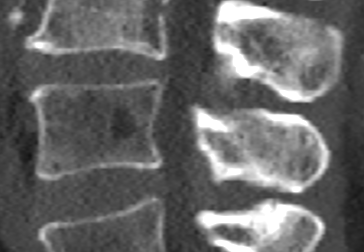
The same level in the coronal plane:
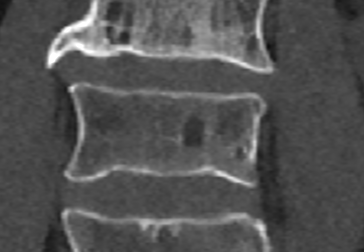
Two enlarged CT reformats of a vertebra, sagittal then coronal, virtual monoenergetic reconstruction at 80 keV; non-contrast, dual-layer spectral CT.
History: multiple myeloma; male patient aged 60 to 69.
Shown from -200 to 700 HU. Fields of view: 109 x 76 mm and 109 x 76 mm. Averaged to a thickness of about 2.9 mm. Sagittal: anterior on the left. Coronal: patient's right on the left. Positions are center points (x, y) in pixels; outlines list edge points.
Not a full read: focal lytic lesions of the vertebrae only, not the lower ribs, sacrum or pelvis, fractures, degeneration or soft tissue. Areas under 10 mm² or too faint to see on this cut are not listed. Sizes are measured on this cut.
The pictures show the lumbar spine.
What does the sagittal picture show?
Partly shown focal osteolytic lesion, in 2 parts, center (153, 8) and center (152, 35). Focal osteolytic lesion, 9 by 7 mm, at center (123, 124).
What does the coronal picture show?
Partly shown focal osteolytic lesion, in 2 parts, center (113, 9) and center (121, 37). Focal osteolytic lesion, 5 by 2 mm, at center (251, 45). Focal osteolytic lesion, 9 by 6 mm, at center (192, 131).
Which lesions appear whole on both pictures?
Sagittal center (123, 124) matches coronal center (192, 131); AP 7 mm, transverse 6 mm, craniocaudal 9 mm.